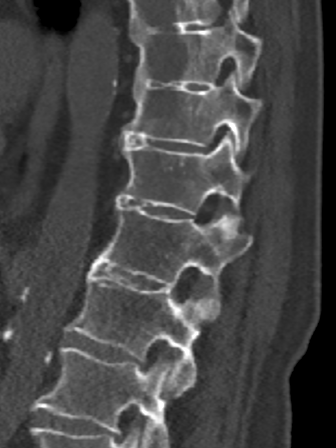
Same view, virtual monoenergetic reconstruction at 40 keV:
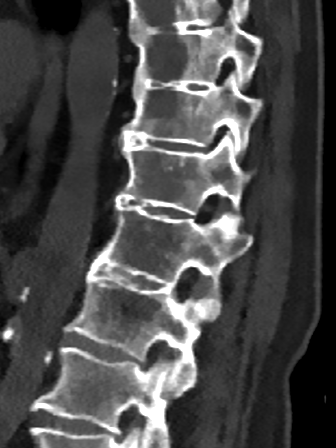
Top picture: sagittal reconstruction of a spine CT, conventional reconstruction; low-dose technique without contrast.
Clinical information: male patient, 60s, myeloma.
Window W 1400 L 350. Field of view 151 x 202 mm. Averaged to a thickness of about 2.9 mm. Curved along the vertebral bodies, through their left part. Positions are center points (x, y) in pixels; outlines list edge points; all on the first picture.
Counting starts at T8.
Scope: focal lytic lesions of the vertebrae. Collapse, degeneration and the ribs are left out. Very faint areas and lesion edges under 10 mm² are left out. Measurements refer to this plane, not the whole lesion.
The image shows T8 to L3.
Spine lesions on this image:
Partly shown osteolytic lesion, outline (136, 0) (178, 0) (180, 4) (174, 7) (174, 19) (171, 24) (151, 25) (147, 22) (146, 18) (138, 13) (136, 9).
23 x 19 mm osteolytic lesion, outline (159, 34) (173, 34) (176, 36) (176, 41) (184, 43) (187, 48) (186, 68) (182, 71) (182, 75) (167, 82) (153, 78) (146, 68) (146, 50) (153, 44) (153, 36).
16 x 12 mm osteolytic lesion, outline (152, 90) (170, 90) (176, 92) (178, 106) (174, 115) (153, 116) (151, 112) (147, 110) (144, 104) (149, 96) (149, 91).
28 x 21 mm osteolytic lesion, outline (145, 153) (162, 155) (161, 166) (165, 171) (172, 170) (171, 166) (166, 165) (170, 160) (178, 160) (180, 166) (195, 163) (198, 176) (184, 180) (185, 189) (180, 198) (174, 201) (147, 198) (141, 194) (140, 186) (145, 171) (142, 167).
7 x 4 mm osteolytic lesion, at center (219, 174).
27 x 24 mm osteolytic lesion, outline (140, 219) (145, 219) (141, 229) (148, 236) (154, 235) (157, 231) (156, 222) (171, 223) (172, 242) (180, 241) (177, 252) (163, 250) (160, 246) (156, 248) (156, 253) (169, 261) (169, 267) (165, 267) (162, 274) (149, 273) (128, 264) (125, 260) (125, 252) (133, 246) (133, 234) (126, 241) (125, 230) (133, 228).
28 x 21 mm osteolytic lesion, outline (121, 287) (138, 295) (147, 295) (149, 299) (160, 303) (158, 310) (152, 315) (152, 320) (143, 321) (137, 334) (130, 330) (125, 336) (124, 331) (117, 330) (110, 321) (101, 323) (99, 301) (103, 291).